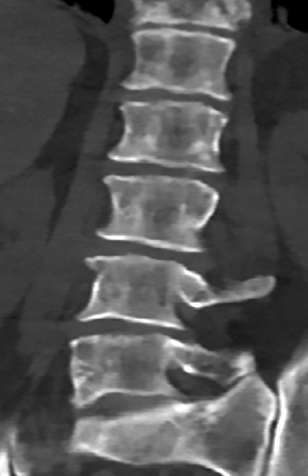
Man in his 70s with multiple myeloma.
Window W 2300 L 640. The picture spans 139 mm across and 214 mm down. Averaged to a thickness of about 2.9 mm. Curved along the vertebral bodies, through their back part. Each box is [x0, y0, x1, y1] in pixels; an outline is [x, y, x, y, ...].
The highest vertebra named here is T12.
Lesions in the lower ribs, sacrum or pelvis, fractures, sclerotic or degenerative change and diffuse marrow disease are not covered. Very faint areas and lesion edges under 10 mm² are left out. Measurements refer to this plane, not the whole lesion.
Coronal reconstruction of a spine CT, 40 keV virtual monoenergetic image; unenhanced low-dose dual-energy scan.
The image shows T12 to L5.
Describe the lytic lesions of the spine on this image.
Osteolytic lesion, 0.6 x 0.2 cm, at [219, 2, 226, 13].
Total: one osteolytic lesion.